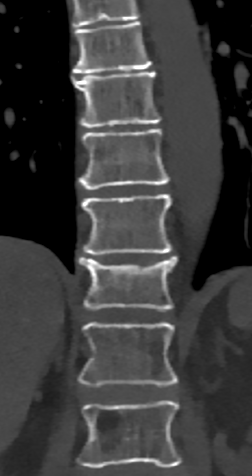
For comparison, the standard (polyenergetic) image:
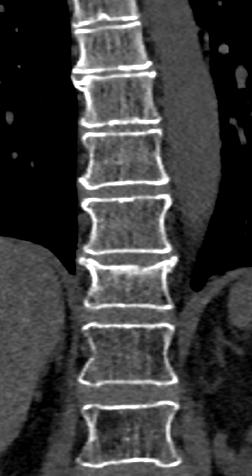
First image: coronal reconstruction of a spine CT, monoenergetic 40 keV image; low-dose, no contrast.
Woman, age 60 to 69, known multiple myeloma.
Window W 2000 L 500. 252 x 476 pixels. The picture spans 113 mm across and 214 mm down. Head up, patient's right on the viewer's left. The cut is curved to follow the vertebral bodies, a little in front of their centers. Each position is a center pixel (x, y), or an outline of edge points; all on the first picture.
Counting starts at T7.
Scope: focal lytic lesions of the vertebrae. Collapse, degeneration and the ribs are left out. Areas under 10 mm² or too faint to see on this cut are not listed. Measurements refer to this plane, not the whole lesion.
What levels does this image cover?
The image shows T7 to L2.
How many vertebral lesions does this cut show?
Seven focal osteolytic lesions.
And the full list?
- Focal osteolytic lesion, partly visible, at center (92, 6).
- Focal osteolytic lesion, 9 by 7 mm, at center (99, 47).
- Focal osteolytic lesion, 10 by 4 mm, at center (137, 106).
- Focal osteolytic lesion, 9 by 7 mm, at center (103, 151).
- Focal osteolytic lesion, 19 by 12 mm, outline (158, 334) (161, 335) (161, 341) (163, 343) (163, 350) (161, 352) (163, 356) (163, 366) (161, 371) (155, 375) (151, 373) (153, 370) (153, 359) (147, 351) (141, 351) (138, 347) (152, 343) (157, 338).
- Focal osteolytic lesion, 22 by 16 mm, outline (100, 411) (116, 411) (123, 417) (131, 414) (126, 420) (132, 422) (132, 427) (121, 427) (118, 430) (124, 435) (120, 438) (115, 448) (109, 452) (103, 452) (99, 442) (97, 416).
- Focal osteolytic lesion, 6 by 3 mm, seen as 2 separate areas, of which the first was measured, center (140, 434) and center (153, 453).